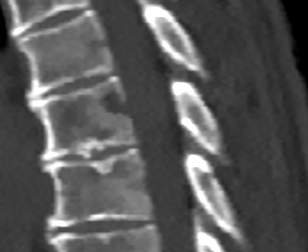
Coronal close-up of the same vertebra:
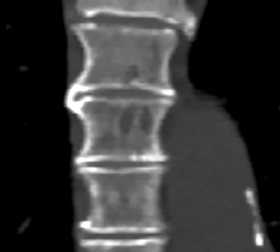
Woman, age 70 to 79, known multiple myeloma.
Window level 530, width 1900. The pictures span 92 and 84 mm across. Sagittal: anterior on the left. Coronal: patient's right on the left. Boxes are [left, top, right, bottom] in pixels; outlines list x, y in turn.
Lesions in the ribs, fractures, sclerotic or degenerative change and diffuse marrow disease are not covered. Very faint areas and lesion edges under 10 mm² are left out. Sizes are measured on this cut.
Sagittal and coronal CT close-ups of one vertebra, 40 keV virtual monoenergetic image; non-contrast, dual-layer spectral CT.
Thoracic spine.
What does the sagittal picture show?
Partly visible focal lytic lesion, at [16, 0, 31, 18]. 5 mm focal lytic lesion, at [41, 71, 58, 82]. Focal lytic lesion, 10 mm, at [58, 105, 87, 131]. 8 mm focal lytic lesion, at [101, 91, 125, 114].
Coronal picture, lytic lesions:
6 mm focal lytic lesion, seen as 2 separate areas, of which the first was measured, [143, 52, 161, 72] and [122, 65, 138, 80]. 8 mm focal lytic lesion, seen as 2 separate areas, of which the first was measured, [120, 107, 135, 132] and [139, 108, 151, 131].